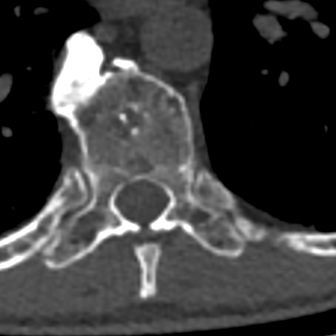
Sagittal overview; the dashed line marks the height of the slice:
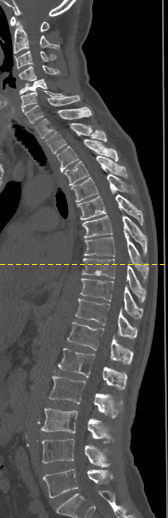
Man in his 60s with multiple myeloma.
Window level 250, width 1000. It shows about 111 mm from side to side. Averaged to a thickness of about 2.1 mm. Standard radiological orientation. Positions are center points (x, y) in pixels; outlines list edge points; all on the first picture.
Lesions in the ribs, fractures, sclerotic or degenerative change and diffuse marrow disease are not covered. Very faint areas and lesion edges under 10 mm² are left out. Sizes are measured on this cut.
Top picture: axial CT slice, enlarged on the vertebra, standard (polyenergetic) image; low-dose technique without contrast.
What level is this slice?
The slice cuts parts of T8 and T9.
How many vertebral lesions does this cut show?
Five lytic lesions.
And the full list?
- 7 by 4 mm lytic lesion, at center (91, 117).
- 7 by 3 mm lytic lesion, at center (119, 128).
- 7 by 4 mm lytic lesion, at center (135, 88).
- 5 by 4 mm lytic lesion, at center (144, 165).
- 5 by 3 mm lytic lesion, at center (172, 105).